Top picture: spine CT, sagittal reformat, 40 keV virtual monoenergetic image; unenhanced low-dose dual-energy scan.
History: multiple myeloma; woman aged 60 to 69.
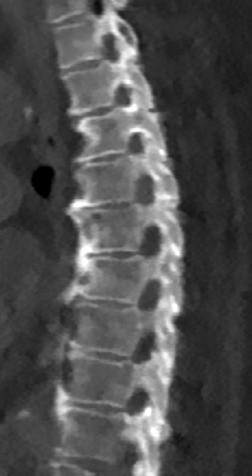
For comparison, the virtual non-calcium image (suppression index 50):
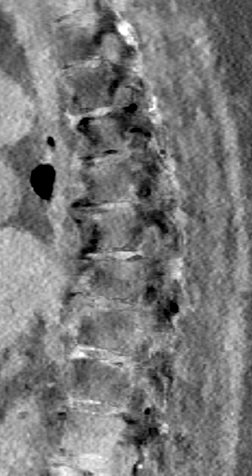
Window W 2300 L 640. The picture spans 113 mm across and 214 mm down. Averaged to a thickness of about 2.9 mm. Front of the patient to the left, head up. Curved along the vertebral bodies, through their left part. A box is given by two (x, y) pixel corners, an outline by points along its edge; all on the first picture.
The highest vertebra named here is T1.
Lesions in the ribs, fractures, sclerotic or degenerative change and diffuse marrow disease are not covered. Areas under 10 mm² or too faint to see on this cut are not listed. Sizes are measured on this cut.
Levels shown: T1 to T11.
Levels:
T1: (47, 0)-(126, 22); T2: (53, 3)-(137, 68); T3: (62, 45)-(154, 115); T4: (75, 93)-(166, 161); T5: (71, 142)-(178, 211); T6: (73, 192)-(183, 260); T7: (69, 242)-(183, 315); T8: (71, 295)-(176, 371); T9: (57, 351)-(170, 434); T10: (56, 404)-(165, 475); T11: (51, 462)-(143, 475)
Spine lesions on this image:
Partly visible focal lytic lesion, at (51, 0)-(67, 6). 9 mm focal lytic lesion, at (116, 265)-(131, 281). Focal lytic lesion, partly visible, at (90, 466)-(130, 475).
In all, three focal lytic lesions on this image.